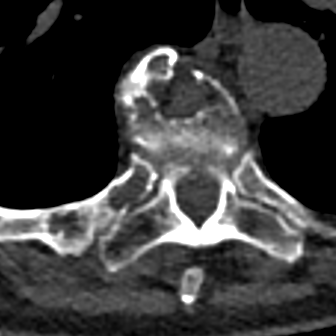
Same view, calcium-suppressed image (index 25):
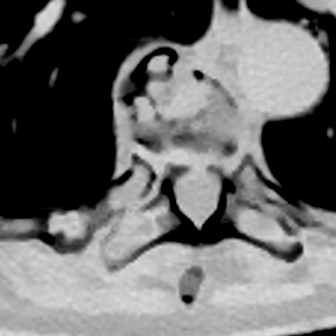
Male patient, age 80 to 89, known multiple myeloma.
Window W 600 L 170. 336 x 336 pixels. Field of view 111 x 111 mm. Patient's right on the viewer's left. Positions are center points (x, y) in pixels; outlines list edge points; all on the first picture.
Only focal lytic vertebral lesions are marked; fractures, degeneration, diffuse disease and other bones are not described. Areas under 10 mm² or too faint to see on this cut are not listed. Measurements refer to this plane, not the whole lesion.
First image: axial CT slice, enlarged on the vertebra, conventional reconstruction; low-dose technique without contrast.
The slice lies in the thoracic spine.
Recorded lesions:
Focal osteolytic lesion, 2.9 x 1.8 cm, outline (179, 64) (187, 68) (198, 84) (209, 82) (222, 95) (222, 101) (207, 105) (190, 117) (166, 117) (156, 111) (149, 120) (138, 119) (135, 101) (144, 97) (154, 108) (157, 103) (149, 91) (150, 86) (154, 82) (168, 82). Focal osteolytic lesion, 0.7 x 0.4 cm, at center (157, 62).
Summary: two focal osteolytic lesions. The largest measures 2.9 x 1.8 cm.